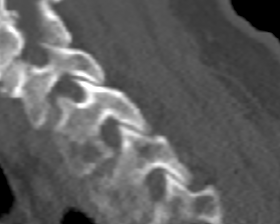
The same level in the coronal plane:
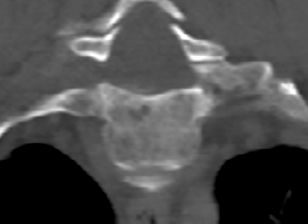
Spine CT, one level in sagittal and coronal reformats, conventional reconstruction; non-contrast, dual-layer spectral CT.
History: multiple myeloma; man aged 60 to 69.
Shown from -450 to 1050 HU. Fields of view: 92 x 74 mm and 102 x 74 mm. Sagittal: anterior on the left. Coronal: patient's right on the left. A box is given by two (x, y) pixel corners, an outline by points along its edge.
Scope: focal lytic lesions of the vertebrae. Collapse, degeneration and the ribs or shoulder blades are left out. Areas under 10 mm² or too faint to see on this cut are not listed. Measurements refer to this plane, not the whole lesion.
Region: cervical and thoracic spine.
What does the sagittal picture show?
[{"label": "focal osteolytic lesion", "size": "11 x 7 mm", "location": "outline (74, 141) (80, 147) (86, 142) (91, 143) (100, 156) (93, 162) (85, 162) (79, 154) (69, 156) (71, 151) (69, 144)"},
{"label": "focal osteolytic lesion", "size": "9 x 5 mm", "location": "(110, 191)-(131, 216)"}]
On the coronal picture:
[{"label": "focal osteolytic lesion", "size": "8 x 6 mm", "location": "outline (127, 136) (131, 138) (132, 147) (125, 153) (132, 155) (132, 158) (124, 160) (116, 153) (114, 144) (120, 138)"},
{"label": "focal osteolytic lesion", "size": "7 x 4 mm", "location": "(128, 106)-(147, 121)"},
{"label": "focal osteolytic lesion", "size": "8 x 4 mm", "location": "(178, 140)-(200, 157)"}]
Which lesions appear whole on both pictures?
The lesion at (69, 141)-(100, 162) (sagittal) is the one at (114, 136)-(132, 160) (coronal).